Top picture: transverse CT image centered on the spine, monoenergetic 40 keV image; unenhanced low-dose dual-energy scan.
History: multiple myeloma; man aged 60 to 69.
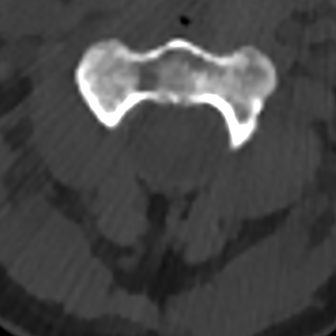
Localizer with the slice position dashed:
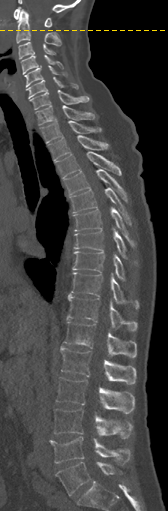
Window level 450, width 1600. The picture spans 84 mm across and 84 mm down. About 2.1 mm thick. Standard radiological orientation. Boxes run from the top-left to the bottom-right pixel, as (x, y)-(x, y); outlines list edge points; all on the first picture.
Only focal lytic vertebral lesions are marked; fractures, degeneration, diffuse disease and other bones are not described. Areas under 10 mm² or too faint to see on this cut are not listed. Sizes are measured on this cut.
This is C2.
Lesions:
Focal lytic lesion, 18 mm, outline (168, 50) (185, 50) (201, 58) (206, 66) (191, 68) (184, 60) (165, 60) (157, 68) (157, 85) (152, 90) (141, 90) (140, 66) (156, 61).
Total: one focal lytic lesion.